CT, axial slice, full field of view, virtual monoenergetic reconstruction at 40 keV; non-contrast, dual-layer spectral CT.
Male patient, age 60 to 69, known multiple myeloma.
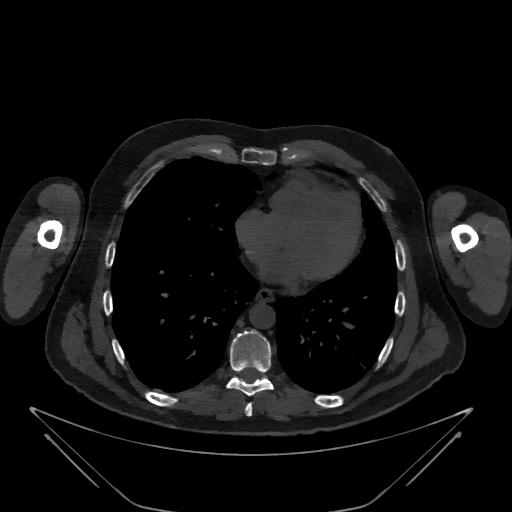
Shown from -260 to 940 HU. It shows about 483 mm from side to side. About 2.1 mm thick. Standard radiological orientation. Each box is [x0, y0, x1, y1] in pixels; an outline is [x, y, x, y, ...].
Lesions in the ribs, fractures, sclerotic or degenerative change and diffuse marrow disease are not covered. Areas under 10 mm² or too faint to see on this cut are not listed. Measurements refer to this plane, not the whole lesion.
Region: thoracic spine.
The slice cuts parts of T8 and T9.
Vertebra: [227, 329, 272, 395].
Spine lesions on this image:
No focal lytic lesion is marked on this image.